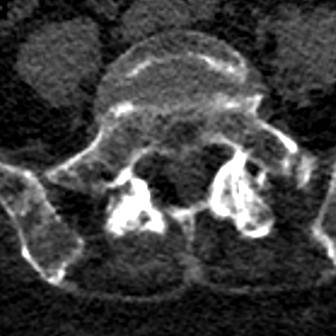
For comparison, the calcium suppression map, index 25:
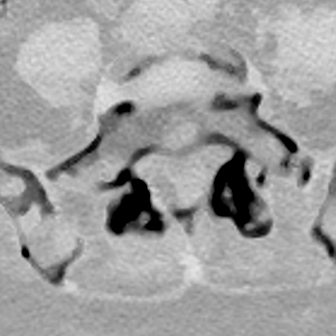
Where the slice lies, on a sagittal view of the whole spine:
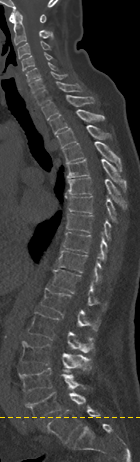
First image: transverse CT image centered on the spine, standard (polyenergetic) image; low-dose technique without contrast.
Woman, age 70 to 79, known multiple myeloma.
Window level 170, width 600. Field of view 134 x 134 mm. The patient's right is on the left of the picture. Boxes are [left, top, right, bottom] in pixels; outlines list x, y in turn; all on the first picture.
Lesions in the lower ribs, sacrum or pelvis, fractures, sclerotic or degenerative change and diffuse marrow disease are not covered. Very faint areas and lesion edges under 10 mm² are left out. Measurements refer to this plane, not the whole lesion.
Levels in the slice: L4 and L5.
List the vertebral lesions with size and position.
- 1.4 x 0.9 cm focal lytic lesion, at [167, 122, 197, 149]; about -20 HU inside.
- 1.7 x 1.0 cm focal lytic lesion, at [244, 134, 282, 162]; about 0 HU inside.